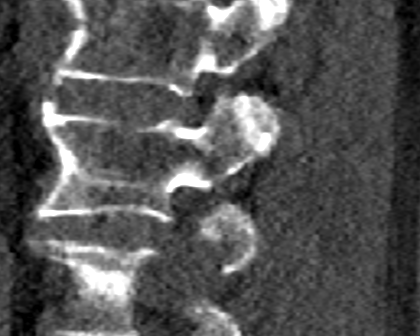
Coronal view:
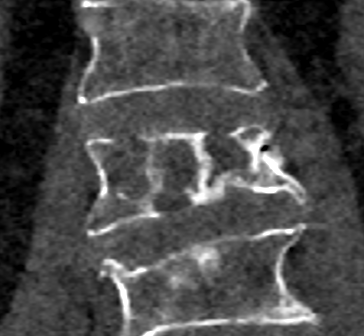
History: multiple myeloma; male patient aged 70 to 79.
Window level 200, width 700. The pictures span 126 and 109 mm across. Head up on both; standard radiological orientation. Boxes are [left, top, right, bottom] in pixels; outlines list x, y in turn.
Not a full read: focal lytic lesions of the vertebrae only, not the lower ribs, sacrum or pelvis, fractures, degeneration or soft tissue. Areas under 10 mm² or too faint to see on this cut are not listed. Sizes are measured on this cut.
Two enlarged CT reformats of a vertebra, sagittal then coronal, standard (polyenergetic) image; unenhanced low-dose dual-energy scan.
The pictures show the lumbar spine.
The pictures are centered on L2. Also in view: L1, L3 and L4.
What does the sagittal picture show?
- 16 x 12 mm focal osteolytic lesion, at [137, 19, 175, 67].
- 9 x 8 mm focal osteolytic lesion, at [66, 121, 93, 147].
- 28 x 16 mm focal osteolytic lesion, in 2 parts (size of the first), outline [114, 127, 128, 127, 133, 135, 162, 135, 173, 144, 186, 146, 190, 155, 170, 166, 158, 179, 127, 180, 121, 169, 102, 167, 98, 154, 101, 138] and [101, 188, 142, 204].
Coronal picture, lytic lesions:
- 18 x 14 mm focal osteolytic lesion, in 2 parts (size of the first), [101, 137, 148, 194] and outline [116, 199, 121, 205, 133, 211, 92, 228, 94, 219, 107, 214].
- 22 x 12 mm focal osteolytic lesion, in 2 parts (size of the first), [155, 141, 196, 213] and [205, 131, 246, 174].
- 9 x 6 mm focal osteolytic lesion, at [137, 273, 161, 300].
- 20 x 15 mm focal osteolytic lesion, at [221, 237, 278, 288].